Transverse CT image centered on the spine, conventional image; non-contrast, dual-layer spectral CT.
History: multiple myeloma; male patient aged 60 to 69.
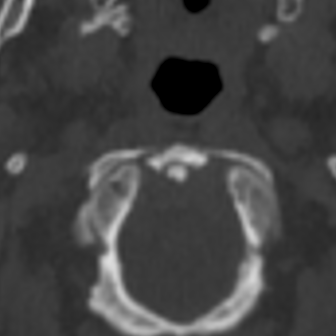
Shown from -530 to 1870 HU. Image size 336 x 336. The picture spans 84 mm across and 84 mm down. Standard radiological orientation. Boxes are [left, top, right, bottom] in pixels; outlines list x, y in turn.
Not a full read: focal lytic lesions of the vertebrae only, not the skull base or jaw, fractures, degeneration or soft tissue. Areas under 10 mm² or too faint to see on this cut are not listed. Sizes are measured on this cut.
The slice passes through C1.
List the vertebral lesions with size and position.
No lytic lesion was outlined on this cut.